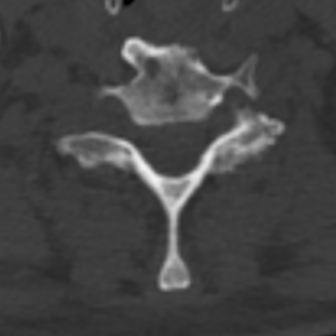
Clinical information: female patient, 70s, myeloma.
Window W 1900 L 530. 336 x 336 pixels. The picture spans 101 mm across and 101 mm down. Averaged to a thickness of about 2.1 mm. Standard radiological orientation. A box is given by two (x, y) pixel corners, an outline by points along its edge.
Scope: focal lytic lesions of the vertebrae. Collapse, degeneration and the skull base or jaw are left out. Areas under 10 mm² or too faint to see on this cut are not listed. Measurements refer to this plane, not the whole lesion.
Transverse CT image centered on the spine, conventional image; low-dose, no contrast.
Cervical spine.
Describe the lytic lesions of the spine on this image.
Focal osteolytic lesion, 6 x 4 mm, at (144, 60)-(160, 77). 5 x 4 mm focal osteolytic lesion, at (167, 86)-(179, 103).
Summary: two focal osteolytic lesions.